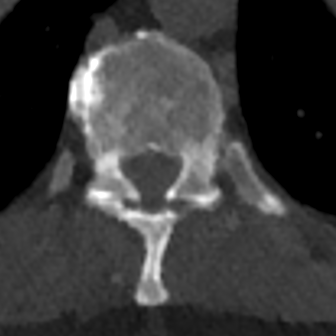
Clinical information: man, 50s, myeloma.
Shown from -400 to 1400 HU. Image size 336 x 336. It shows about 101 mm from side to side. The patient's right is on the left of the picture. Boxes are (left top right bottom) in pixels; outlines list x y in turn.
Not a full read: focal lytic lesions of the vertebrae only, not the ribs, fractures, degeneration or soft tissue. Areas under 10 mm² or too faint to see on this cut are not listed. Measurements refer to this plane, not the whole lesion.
Axial CT of the spine, zoomed in, 40 keV virtual monoenergetic image; low-dose, no contrast.
Region: thoracic spine.
The vertebra's cross-section is at (69 30 225 204).
Spine lesions on this image:
No lytic lesion is recorded on this cut.